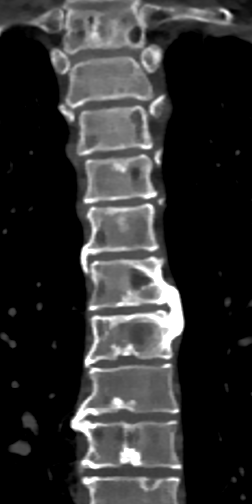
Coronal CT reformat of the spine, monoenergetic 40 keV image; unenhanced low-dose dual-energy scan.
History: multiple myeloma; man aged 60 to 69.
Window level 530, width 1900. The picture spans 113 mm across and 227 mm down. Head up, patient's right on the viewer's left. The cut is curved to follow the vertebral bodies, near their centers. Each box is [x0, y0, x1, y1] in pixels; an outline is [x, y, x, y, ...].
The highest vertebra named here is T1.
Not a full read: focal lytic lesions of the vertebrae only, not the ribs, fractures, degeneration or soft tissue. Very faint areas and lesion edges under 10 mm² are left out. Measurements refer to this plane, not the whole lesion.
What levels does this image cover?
Vertebrae in view: T1 to T10.
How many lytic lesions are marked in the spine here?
Nine lytic lesions.
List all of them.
7 x 4 mm lytic lesion, at [74, 20, 83, 33].
7 x 5 mm lytic lesion, at [130, 27, 141, 41].
6 x 5 mm lytic lesion, at [85, 136, 97, 146].
12 x 5 mm lytic lesion, at [131, 111, 142, 137].
6 x 4 mm lytic lesion, at [96, 230, 104, 243].
8 x 4 mm lytic lesion, at [96, 281, 104, 297].
10 x 8 mm lytic lesion, at [129, 269, 149, 290].
10 x 8 mm lytic lesion, at [129, 323, 146, 344].
5 x 4 mm lytic lesion, at [116, 430, 125, 439].